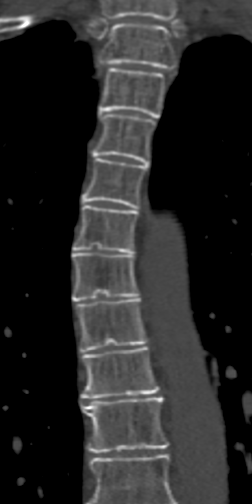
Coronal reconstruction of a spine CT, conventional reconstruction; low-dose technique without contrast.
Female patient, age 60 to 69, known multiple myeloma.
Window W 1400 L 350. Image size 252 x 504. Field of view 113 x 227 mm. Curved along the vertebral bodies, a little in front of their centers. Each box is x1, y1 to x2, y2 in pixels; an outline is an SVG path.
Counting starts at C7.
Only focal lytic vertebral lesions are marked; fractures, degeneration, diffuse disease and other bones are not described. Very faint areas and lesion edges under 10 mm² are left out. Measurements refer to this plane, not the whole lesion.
Vertebrae in view: C7 to T10.
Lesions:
| Finding | Size | Location |
|---|---|---|
| focal lytic lesion | 8 x 6 mm | x1=159 y1=47 x2=172 y2=64 |
| focal lytic lesion | 4 x 4 mm | seen as 2 separate areas, of which the first was measured, x1=128 y1=78 x2=136 y2=86 and x1=128 y1=91 x2=133 y2=103 |
| focal lytic lesion | 13 x 4 mm | x1=147 y1=81 x2=158 y2=109 |
| focal lytic lesion | 9 x 3 mm | x1=120 y1=176 x2=127 y2=196 |
| focal lytic lesion | 8 x 6 mm | x1=85 y1=228 x2=101 y2=241 |
| focal lytic lesion | 11 x 8 mm, mean about 0 HU | x1=95 y1=264 x2=112 y2=287 |
| focal lytic lesion | 15 x 12 mm, mean about 50 HU | x1=87 y1=310 x2=115 y2=339 |
| focal lytic lesion | 8 x 6 mm | x1=100 y1=364 x2=114 y2=377 |
| focal lytic lesion | 12 x 8 mm, mean about 20 HU | x1=132 y1=421 x2=151 y2=441 |
| focal lytic lesion | 11 x 8 mm, mean about 40 HU | x1=101 y1=467 x2=124 y2=485 |